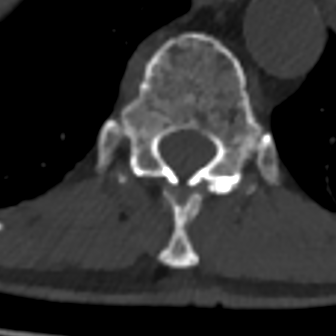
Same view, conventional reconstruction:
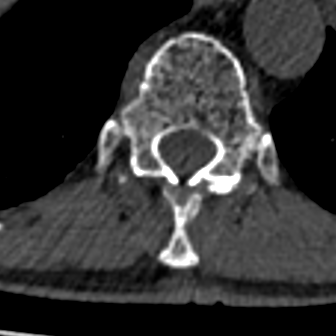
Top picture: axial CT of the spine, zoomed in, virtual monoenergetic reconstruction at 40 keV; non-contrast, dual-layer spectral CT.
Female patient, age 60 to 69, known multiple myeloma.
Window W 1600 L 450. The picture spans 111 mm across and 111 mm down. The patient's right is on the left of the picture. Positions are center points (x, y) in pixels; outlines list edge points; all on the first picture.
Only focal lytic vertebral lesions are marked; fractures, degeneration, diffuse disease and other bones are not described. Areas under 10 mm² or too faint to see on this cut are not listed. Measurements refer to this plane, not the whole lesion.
Region: thoracic spine.
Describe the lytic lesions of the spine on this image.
9 mm osteolytic lesion, at center (180, 55). Osteolytic lesion, 7 mm, at center (223, 62). Osteolytic lesion, 7 mm, at center (229, 116).
Summary: three osteolytic lesions. The largest measures 9 mm.